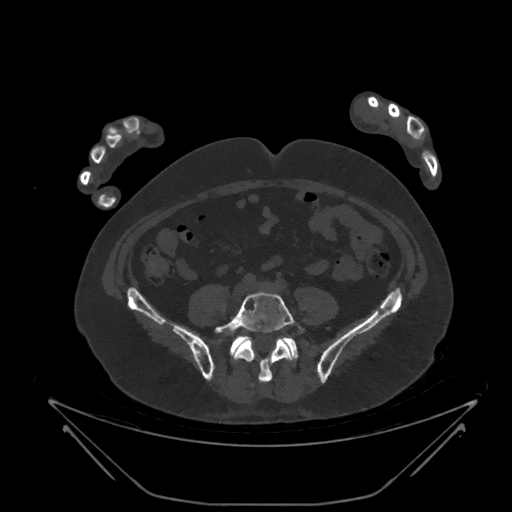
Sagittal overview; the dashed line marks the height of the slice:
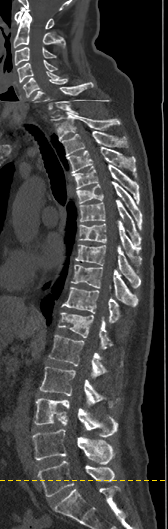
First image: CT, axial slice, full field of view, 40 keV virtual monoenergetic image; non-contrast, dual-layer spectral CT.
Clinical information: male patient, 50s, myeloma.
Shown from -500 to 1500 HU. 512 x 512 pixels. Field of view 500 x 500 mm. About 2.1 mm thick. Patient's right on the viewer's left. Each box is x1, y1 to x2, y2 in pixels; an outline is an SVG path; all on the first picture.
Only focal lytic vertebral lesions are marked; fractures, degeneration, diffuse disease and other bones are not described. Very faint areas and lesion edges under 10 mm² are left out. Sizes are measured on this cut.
The slice passes through L5.
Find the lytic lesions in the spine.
12 x 10 mm lytic lesion, at x1=244 y1=299 x2=254 y2=310. Lytic lesion, 6 x 5 mm, at x1=285 y1=316 x2=289 y2=321.
Total: two lytic lesions. The largest measures 12 x 10 mm.